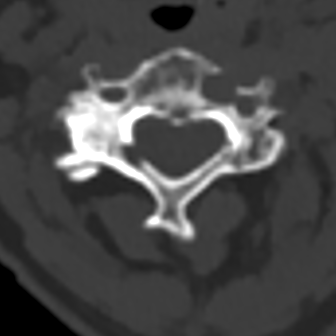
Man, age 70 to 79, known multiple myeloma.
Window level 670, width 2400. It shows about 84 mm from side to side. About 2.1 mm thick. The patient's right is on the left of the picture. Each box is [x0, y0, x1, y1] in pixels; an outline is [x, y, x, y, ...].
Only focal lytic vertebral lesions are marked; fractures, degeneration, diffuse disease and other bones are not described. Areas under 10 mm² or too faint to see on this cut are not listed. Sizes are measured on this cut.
Spine CT, axial close-up, monoenergetic 40 keV image; low-dose technique without contrast.
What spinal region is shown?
The slice lies in the cervical spine.
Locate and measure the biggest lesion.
10 mm focal osteolytic lesion, at [202, 75, 236, 102].
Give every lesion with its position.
- 6 mm focal osteolytic lesion, at [139, 76, 158, 94].
- 10 mm focal osteolytic lesion, at [202, 75, 236, 102].